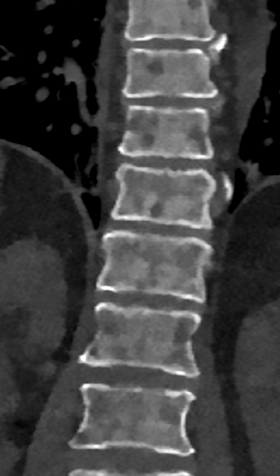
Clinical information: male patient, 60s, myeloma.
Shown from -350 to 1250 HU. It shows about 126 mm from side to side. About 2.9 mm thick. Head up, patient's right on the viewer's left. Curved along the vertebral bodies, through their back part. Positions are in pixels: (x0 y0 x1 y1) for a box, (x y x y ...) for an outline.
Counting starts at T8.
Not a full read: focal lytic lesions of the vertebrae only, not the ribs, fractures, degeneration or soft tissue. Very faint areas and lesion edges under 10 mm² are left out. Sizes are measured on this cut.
Coronal CT reformat of the spine, monoenergetic 40 keV image; non-contrast, dual-layer spectral CT.
Vertebrae in view: T8 to L3.
Vertebrae:
T8: (125 0 215 40); T9: (122 48 217 97); T10: (118 106 213 158); T11: (112 164 215 228); T12: (96 232 211 302); L1: (79 303 200 377); L2: (70 383 194 455); L3: (70 470 192 475)
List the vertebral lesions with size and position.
Partly visible osteolytic lesion, at (188 0 200 9). 9 mm osteolytic lesion, at (146 59 163 77). 17 mm osteolytic lesion, outline (140 110 143 111 143 116 137 121 139 124 146 125 154 119 158 120 152 127 151 134 154 141 149 146 143 145 141 139 144 134 142 132 132 132 125 129 127 122 131 119 131 114). Osteolytic lesion, 13 mm, at (188 127 206 154). 7 mm osteolytic lesion, at (150 204 161 217). Osteolytic lesion, 7 mm, at (103 322 115 333). Osteolytic lesion, 8 mm, at (171 351 187 362). Osteolytic lesion, 12 mm, at (173 319 193 343). 8 mm osteolytic lesion, at (76 430 88 443). Osteolytic lesion, 13 mm, at (89 396 110 424).
Summary: ten osteolytic lesions.